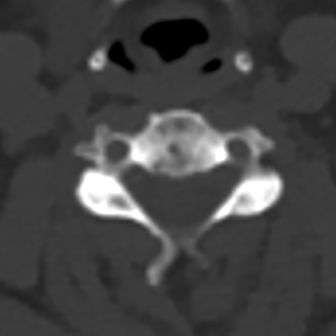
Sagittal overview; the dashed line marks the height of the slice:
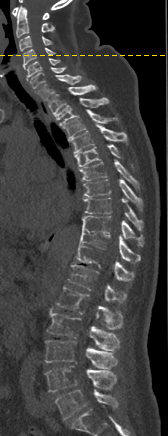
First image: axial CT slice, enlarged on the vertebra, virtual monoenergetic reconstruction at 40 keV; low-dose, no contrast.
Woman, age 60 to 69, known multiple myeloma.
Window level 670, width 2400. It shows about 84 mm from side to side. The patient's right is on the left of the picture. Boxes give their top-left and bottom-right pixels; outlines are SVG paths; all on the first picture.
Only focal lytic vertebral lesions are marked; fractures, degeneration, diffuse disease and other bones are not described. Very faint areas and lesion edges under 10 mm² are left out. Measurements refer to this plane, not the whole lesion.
Level: C4.
Vertebra: x1=76 y1=109 x2=282 y2=284.
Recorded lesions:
No lytic lesion was outlined on this cut.